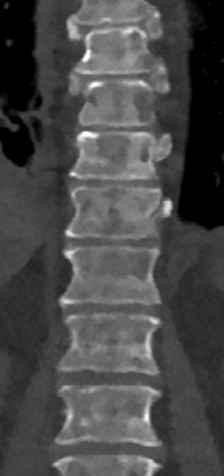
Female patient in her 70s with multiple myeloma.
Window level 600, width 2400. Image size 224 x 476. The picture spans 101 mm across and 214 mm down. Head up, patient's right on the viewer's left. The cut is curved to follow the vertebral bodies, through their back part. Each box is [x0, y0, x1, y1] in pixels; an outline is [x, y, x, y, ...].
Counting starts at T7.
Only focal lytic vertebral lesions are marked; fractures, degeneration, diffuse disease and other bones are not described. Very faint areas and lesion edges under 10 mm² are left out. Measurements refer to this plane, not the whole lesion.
Coronal CT reformat of the spine, monoenergetic 40 keV image; low-dose technique without contrast.
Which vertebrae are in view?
Vertebrae in view: T7 to L3.
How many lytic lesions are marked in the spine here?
Six osteolytic lesions.
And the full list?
- 6 x 4 mm osteolytic lesion, at [86, 95, 96, 106].
- 13 x 7 mm osteolytic lesion, at [134, 91, 150, 119].
- 8 x 4 mm osteolytic lesion, at [140, 144, 149, 161].
- 6 x 3 mm osteolytic lesion, at [81, 201, 91, 212].
- 10 x 7 mm osteolytic lesion, at [132, 259, 149, 279].
- Partly shown osteolytic lesion, at [67, 464, 88, 475].